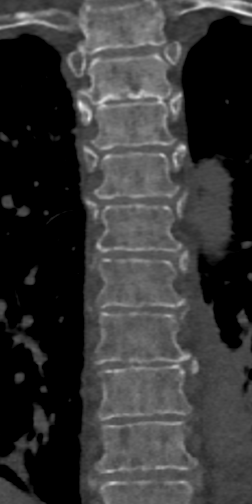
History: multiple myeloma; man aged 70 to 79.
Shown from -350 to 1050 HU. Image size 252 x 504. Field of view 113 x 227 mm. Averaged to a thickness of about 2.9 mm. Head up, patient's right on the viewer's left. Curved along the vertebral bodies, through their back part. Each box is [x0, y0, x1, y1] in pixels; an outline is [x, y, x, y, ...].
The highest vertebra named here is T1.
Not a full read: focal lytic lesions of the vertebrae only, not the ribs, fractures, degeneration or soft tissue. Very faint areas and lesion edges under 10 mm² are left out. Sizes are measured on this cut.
Coronal reconstruction of a spine CT, conventional reconstruction; unenhanced low-dose dual-energy scan.
Vertebrae in view: T1 to T10.
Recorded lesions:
| Finding | Size | Location |
|---|---|---|
| osteolytic lesion | 9 by 6 mm | [125, 73, 139, 91] |
| osteolytic lesion | 7 by 6 mm | [101, 234, 115, 246] |
| osteolytic lesion | 7 by 4 mm | [101, 344, 115, 352] |
| osteolytic lesion | 7 by 4 mm | [112, 456, 124, 467] |
| osteolytic lesion | 9 by 5 mm | [118, 428, 129, 448] |
| osteolytic lesion | 5 by 4 mm | [131, 458, 141, 466] |